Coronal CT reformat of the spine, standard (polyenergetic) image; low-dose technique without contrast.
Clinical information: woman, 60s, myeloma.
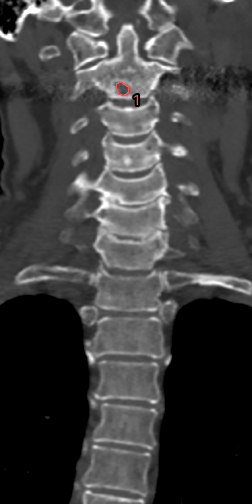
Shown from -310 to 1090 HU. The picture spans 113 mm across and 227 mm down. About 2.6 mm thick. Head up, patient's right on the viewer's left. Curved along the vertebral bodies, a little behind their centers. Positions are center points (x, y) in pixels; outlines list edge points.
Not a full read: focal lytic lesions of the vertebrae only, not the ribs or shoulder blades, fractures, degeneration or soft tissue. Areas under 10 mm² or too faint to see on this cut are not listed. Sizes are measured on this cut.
The image shows C1 to T6.
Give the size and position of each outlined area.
1. Focal osteolytic lesion, 6 x 4 mm, at center (122, 88).